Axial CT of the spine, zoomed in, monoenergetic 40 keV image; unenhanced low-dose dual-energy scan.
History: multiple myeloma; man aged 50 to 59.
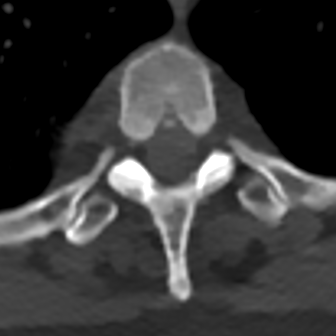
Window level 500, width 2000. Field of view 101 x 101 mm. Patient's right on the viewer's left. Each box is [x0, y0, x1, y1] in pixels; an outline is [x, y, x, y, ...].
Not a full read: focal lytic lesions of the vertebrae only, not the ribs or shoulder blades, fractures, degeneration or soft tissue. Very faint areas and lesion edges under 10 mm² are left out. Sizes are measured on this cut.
The slice lies in the thoracic spine.
The slice cuts parts of T3 and T4.
T3 lies at [109, 42, 231, 298].
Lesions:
No lytic lesion is recorded on this cut.